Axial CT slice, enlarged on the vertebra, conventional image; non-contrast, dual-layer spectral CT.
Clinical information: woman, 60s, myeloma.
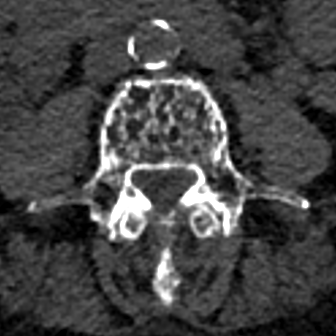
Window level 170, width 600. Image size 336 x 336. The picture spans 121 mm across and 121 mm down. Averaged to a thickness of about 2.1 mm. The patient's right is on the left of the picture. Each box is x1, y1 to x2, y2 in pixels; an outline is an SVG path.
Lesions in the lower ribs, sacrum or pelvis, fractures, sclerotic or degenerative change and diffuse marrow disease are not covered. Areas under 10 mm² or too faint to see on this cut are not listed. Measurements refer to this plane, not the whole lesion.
Lumbar spine.
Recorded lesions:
18 by 12 mm focal lytic lesion, seen as 8 separate areas, of which the first was measured, outline M192 91L197 94L195 99L198 102L203 100L206 119L202 127L211 132L212 135L209 139H206L196 129L194 125L196 111L191 106L184 109V121L175 119V108L180 107L182 105L180 100Z, x1=123 y1=86 x2=149 y2=113, outline M147 111L149 116L139 129L137 138L130 139L126 130V121L130 118L138 120Z, outline M173 126L179 130L181 135L179 138L159 144L150 143L149 134H167Z, outline M167 86L172 87L174 92L171 99L163 105V111L167 117L165 122L161 124L156 116V110L164 99V89Z, x1=139 y1=149 x2=165 y2=163, x1=107 y1=110 x2=119 y2=146 and x1=172 y1=148 x2=183 y2=158. Focal lytic lesion, 7 by 6 mm, at x1=216 y1=175 x2=233 y2=190.
In all, two focal lytic lesions on this image. Largest: 18 by 12 mm.